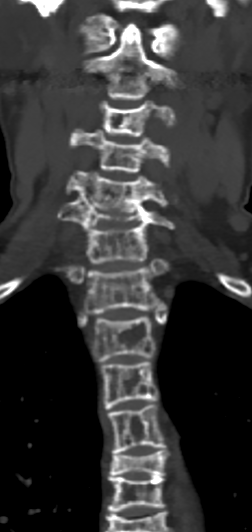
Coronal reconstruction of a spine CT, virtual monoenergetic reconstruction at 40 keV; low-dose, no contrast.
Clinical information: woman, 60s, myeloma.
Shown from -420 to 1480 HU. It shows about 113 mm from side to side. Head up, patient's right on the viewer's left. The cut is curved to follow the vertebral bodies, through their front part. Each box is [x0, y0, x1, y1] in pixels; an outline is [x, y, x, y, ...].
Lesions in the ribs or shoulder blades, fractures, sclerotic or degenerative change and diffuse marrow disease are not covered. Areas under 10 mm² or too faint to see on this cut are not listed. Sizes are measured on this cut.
Levels shown: C1 to T7.
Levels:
C1: [84, 14, 174, 54]; C2: [88, 25, 176, 98]; C3: [101, 101, 174, 136]; C4: [71, 131, 170, 172]; C5: [67, 173, 163, 211]; C6: [57, 194, 174, 228]; C7: [86, 226, 146, 263]; T1: [84, 268, 157, 313]; T2: [93, 317, 155, 360]; T3: [101, 363, 157, 407]; T4: [108, 405, 163, 452]; T5: [110, 451, 166, 475]; T6: [108, 477, 163, 510]; T7: [106, 513, 170, 531]
Findings:
12 mm focal osteolytic lesion, at [121, 61, 146, 78]. Focal osteolytic lesion, 7 mm, at [112, 115, 124, 126]. 18 mm focal osteolytic lesion, outline [117, 234, 124, 234, 122, 240, 126, 243, 129, 241, 130, 234, 132, 234, 137, 243, 132, 245, 129, 244, 124, 249, 124, 253, 121, 252, 119, 247, 121, 244, 117, 239, 114, 252, 112, 251, 111, 245, 99, 243, 100, 237, 107, 238]. 6 mm focal osteolytic lesion, in 2 parts (size of the first), [127, 294, 139, 302] and [114, 293, 123, 301]. Focal osteolytic lesion, 7 mm, at [117, 278, 131, 286]. 9 mm focal osteolytic lesion, at [98, 333, 104, 353]. Focal osteolytic lesion, 14 mm, at [116, 324, 146, 347]. 11 mm focal osteolytic lesion, in 3 parts (size of the first), [123, 370, 139, 393], [110, 370, 117, 399] and [140, 386, 152, 393]. Focal osteolytic lesion, 11 mm, in 2 parts (size of the first), [130, 415, 143, 439] and [117, 417, 123, 434]. 10 mm focal osteolytic lesion, in 2 parts (size of the first), [122, 484, 139, 502] and [143, 485, 154, 490]. Focal osteolytic lesion, 6 mm, at [124, 523, 135, 529].
Total: eleven focal osteolytic lesions. The largest measures 18 mm.